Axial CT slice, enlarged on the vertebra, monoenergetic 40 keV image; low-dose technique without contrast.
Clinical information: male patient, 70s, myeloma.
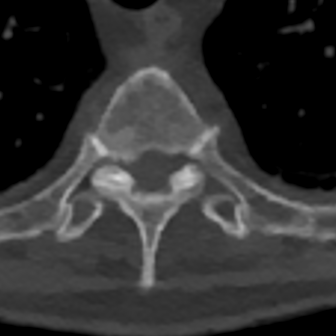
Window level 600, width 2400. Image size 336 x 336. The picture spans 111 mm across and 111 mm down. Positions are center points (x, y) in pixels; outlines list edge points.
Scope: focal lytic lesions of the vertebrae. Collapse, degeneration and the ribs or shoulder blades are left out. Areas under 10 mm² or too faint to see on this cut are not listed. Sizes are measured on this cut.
Thoracic spine.
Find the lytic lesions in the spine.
No lytic lesion is recorded on this cut.